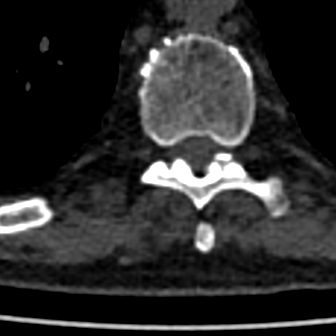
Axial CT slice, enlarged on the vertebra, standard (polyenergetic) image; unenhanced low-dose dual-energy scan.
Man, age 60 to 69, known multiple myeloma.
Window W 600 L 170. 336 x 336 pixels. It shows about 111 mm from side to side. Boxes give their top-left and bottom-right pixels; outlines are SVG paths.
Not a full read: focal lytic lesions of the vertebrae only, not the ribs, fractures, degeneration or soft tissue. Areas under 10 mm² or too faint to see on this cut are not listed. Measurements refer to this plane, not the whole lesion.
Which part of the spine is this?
Thoracic spine.
The slice cuts parts of T9 and T10.
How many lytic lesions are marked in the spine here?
One focal osteolytic lesion.
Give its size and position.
- 11 mm focal osteolytic lesion, at x1=185 y1=43 x2=216 y2=68; attenuation near 20 HU.